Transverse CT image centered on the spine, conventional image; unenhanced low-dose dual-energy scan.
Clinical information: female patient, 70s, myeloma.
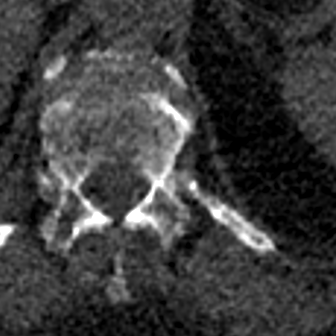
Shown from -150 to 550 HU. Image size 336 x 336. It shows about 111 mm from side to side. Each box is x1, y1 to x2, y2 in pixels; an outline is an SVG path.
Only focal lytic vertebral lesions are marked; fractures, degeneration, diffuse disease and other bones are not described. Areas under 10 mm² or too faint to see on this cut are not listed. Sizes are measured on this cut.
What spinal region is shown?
Thoracic spine.
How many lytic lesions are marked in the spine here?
Three focal lytic lesions.
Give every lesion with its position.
- Focal lytic lesion, 14 mm, outline M68 196H74L77 199V217L70 224L68 235H62L61 217L70 207Z.
- Focal lytic lesion, 6 mm, at x1=78 y1=134 x2=89 y2=151.
- Focal lytic lesion, 7 mm, at x1=158 y1=196 x2=171 y2=214.